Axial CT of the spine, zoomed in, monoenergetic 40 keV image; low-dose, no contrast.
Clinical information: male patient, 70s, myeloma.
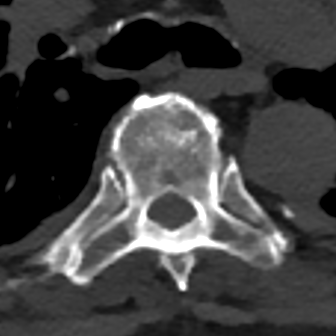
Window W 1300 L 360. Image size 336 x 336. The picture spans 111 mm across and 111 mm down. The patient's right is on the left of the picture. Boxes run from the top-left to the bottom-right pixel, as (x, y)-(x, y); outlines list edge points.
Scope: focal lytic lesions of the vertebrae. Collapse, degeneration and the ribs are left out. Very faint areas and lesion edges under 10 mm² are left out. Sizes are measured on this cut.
Thoracic spine.
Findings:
No lytic lesion is recorded on this cut.